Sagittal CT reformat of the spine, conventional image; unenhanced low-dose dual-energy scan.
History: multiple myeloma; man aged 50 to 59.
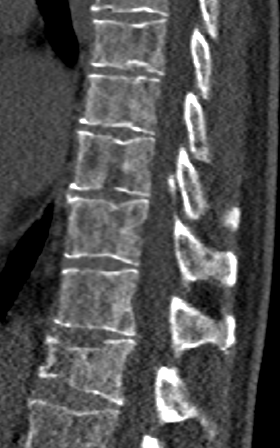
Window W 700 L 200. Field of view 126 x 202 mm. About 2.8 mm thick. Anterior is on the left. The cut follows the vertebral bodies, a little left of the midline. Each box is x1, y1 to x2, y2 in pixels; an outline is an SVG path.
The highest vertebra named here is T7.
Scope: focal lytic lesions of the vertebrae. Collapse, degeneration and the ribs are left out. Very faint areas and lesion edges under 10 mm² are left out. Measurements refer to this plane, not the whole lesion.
Levels shown: T7 to L2.
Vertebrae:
T7: x1=92 y1=0 x2=218 y2=37
T8: x1=92 y1=19 x2=210 y2=95
T9: x1=80 y1=75 x2=208 y2=159
T10: x1=71 y1=130 x2=238 y2=229
T11: x1=65 y1=197 x2=236 y2=285
T12: x1=55 y1=269 x2=234 y2=354
L1: x1=39 y1=336 x2=215 y2=433
L2: x1=24 y1=400 x2=158 y2=447
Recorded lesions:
| Finding | Size | Location |
|---|---|---|
| focal osteolytic lesion | 11 by 5 mm | in 2 parts (size of the first), x1=146 y1=26 x2=156 y2=49 and x1=133 y1=29 x2=142 y2=40 |
| focal osteolytic lesion | 18 by 12 mm | outline M110 163L115 164L116 167L125 174L133 175L136 178V182L141 186L134 190H129L127 187L122 186L114 187L112 189H103L106 168L110 166Z |
| focal osteolytic lesion | 9 by 7 mm | x1=108 y1=208 x2=123 y2=227 |
| focal osteolytic lesion | 4 by 3 mm | x1=131 y1=208 x2=139 y2=215 |
| focal osteolytic lesion | 18 by 6 mm | x1=100 y1=282 x2=113 y2=320 |
| focal osteolytic lesion | 14 by 9 mm | in 2 parts (size of the first), outline M59 350H65L74 355V357L70 359L72 364L68 371V375L61 370L57 373L49 372L50 367L57 360V351Z and x1=87 y1=352 x2=102 y2=361 |